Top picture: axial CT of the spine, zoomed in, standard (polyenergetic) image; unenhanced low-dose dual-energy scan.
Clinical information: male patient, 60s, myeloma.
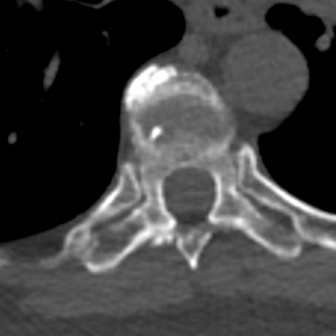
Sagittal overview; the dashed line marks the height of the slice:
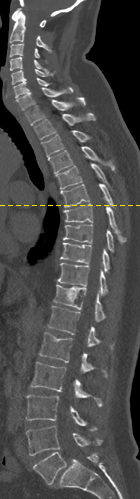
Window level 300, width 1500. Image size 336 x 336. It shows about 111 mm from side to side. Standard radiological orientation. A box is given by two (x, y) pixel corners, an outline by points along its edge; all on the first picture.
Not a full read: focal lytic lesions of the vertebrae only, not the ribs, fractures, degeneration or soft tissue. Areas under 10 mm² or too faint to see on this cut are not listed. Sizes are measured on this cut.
The slice cuts parts of T6 and T7.
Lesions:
No lytic lesion is recorded on this cut.